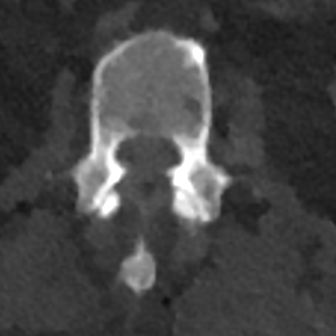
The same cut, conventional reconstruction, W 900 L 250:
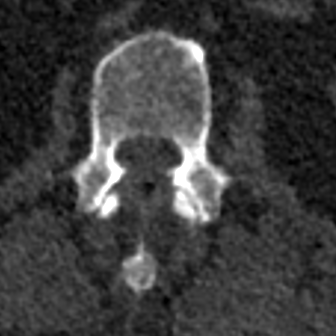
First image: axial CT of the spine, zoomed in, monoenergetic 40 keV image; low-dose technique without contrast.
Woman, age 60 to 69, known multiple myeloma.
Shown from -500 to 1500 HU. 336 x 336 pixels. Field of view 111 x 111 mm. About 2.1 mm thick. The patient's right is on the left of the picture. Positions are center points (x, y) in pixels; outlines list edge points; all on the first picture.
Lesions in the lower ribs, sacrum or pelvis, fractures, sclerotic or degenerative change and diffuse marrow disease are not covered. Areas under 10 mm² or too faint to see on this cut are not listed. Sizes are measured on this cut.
Region: lumbar spine.
The slice cuts parts of L1 and L2.
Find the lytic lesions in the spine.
[{"label": "focal osteolytic lesion", "size": "10 x 5 mm", "location": "center (191, 107)"}]